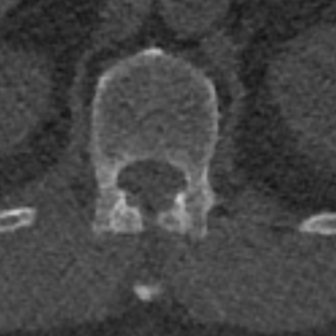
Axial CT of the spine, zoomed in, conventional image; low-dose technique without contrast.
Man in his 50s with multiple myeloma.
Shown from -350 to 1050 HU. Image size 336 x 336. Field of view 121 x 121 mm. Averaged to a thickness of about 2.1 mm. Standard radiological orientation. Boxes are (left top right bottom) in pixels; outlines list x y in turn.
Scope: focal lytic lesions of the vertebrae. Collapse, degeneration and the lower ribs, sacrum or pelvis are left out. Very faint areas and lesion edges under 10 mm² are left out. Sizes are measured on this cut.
Thoracic and lumbar spine.
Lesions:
No lytic lesion is recorded on this cut.